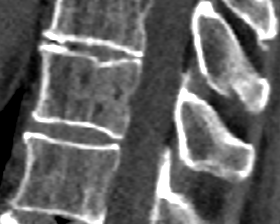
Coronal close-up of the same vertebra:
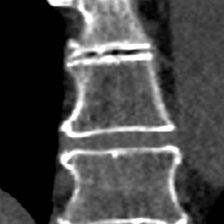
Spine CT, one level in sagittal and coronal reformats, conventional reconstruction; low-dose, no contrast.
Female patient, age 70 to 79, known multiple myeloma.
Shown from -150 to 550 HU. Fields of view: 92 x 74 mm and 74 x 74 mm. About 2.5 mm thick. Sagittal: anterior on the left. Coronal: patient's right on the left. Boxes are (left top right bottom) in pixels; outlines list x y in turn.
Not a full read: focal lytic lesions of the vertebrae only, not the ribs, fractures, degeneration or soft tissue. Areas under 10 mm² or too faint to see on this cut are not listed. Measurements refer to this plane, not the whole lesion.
The pictures show the thoracic spine.
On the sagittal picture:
- 19 mm focal osteolytic lesion, outline (55 57 58 57 63 65 71 68 69 72 71 88 67 93 68 99 63 115 59 113 57 102 50 88); attenuation near 30 HU.
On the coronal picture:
- 18 mm focal osteolytic lesion, outline (102 74 109 74 114 80 111 89 111 100 114 105 111 115 104 119 106 124 96 125 90 119 90 110 99 103 95 94); attenuation near 20 HU.
- 7 mm focal osteolytic lesion, at (143 160 164 177).
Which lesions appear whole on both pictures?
Sagittal (50 57 71 115) matches coronal (90 74 114 125); AP 7 mm, transverse 8 mm, craniocaudal 19 mm.